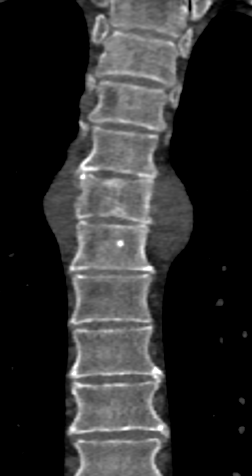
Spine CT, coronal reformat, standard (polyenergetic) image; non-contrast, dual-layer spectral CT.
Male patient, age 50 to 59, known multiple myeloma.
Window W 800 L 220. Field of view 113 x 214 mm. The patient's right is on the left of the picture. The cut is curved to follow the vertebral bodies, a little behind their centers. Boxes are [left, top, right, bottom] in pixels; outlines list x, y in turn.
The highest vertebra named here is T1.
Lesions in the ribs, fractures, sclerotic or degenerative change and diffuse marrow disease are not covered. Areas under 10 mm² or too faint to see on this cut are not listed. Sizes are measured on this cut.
Vertebrae in view: T1 to T10.
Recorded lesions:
Lytic lesion, partly visible, at [156, 0, 172, 11].
Lytic lesion, 10 by 6 mm, at [104, 86, 116, 107].
Lytic lesion, 10 by 5 mm, at [87, 284, 108, 297].